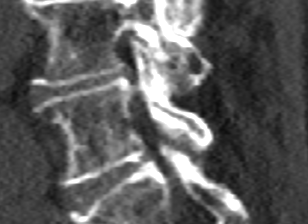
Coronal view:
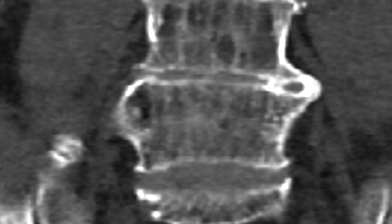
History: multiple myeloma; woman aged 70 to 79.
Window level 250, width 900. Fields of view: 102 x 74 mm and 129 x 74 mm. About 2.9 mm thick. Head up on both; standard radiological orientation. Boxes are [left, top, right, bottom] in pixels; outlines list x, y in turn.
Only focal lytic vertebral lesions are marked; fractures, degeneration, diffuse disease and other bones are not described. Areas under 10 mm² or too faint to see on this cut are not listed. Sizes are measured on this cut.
Spine CT, one level in sagittal and coronal reformats, conventional reconstruction; non-contrast, dual-layer spectral CT.
Region: lumbar spine.
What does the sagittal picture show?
- Lytic lesion, 22 x 17 mm, at [65, 8, 117, 69].
- Lytic lesion, 5 x 4 mm, at [189, 56, 200, 71].
- Lytic lesion, 21 x 6 mm, outline [76, 107, 84, 111, 85, 115, 82, 119, 88, 131, 93, 135, 97, 145, 102, 148, 100, 152, 108, 157, 101, 164, 96, 164, 89, 154, 89, 147, 86, 143, 88, 135, 75, 133, 71, 127, 71, 119].
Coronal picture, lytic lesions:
- Lytic lesion, 21 x 8 mm, seen as 4 separate areas, of which the first was measured, [250, 7, 275, 70], [158, 4, 178, 37], [212, 35, 234, 62] and [187, 6, 204, 30].
- Lytic lesion, 12 x 8 mm, at [128, 86, 151, 123].
- Lytic lesion, 12 x 7 mm, outline [156, 134, 165, 135, 170, 143, 180, 142, 178, 153, 173, 159, 168, 159, 165, 154, 157, 153, 151, 147, 144, 146].
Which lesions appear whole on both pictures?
The lesion at [71, 107, 108, 164] (sagittal) is the one at [144, 134, 180, 159] (coronal): 12 mm front to back, 12 mm side to side, 19 mm tall.